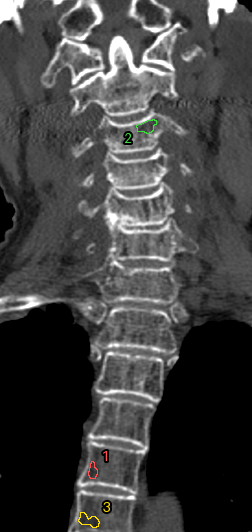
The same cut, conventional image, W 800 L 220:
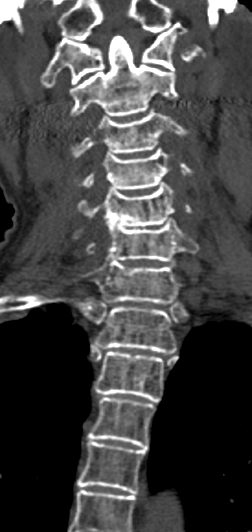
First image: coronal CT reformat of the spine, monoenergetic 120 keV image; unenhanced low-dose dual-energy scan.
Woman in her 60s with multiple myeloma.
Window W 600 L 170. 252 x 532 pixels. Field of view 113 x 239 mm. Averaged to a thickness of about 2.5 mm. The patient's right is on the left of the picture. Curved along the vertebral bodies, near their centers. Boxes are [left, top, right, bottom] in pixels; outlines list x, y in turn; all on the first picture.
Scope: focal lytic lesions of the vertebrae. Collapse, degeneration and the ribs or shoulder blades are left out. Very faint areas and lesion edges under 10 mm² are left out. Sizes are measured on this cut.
Vertebrae in view: C1 to T5.
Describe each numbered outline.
1. 7 x 3 mm focal lytic lesion, at [89, 462, 96, 477].
2. 9 x 5 mm focal lytic lesion, at [137, 120, 155, 132].
3. 9 x 5 mm focal lytic lesion, at [79, 513, 98, 526].